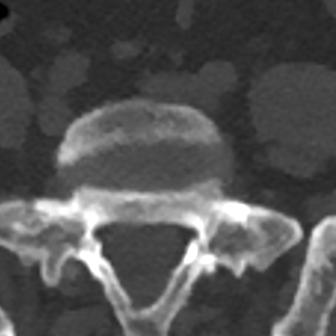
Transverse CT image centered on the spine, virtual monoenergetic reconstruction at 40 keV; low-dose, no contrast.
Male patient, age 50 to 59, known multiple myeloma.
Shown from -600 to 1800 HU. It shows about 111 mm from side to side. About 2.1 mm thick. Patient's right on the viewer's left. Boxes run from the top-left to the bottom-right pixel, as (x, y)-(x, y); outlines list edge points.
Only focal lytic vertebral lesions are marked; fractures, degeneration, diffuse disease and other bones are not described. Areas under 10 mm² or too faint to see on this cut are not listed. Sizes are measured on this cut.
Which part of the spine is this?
Lumbar spine.
The slice passes through L5.
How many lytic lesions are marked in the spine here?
No lytic lesion was outlined on this cut.